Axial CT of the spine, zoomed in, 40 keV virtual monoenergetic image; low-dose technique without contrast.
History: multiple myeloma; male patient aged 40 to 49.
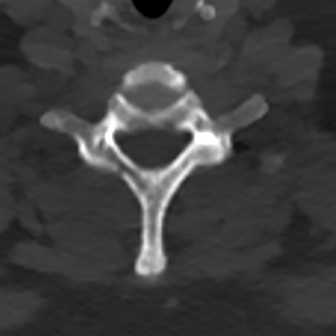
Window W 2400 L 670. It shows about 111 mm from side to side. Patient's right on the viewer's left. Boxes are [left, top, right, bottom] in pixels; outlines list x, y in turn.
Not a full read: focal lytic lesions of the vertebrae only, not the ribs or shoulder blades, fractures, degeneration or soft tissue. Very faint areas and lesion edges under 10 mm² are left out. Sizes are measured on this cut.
The slice lies in the cervical spine.
The slice cuts parts of C6 and C7.
C7 lies at [40, 91, 267, 277].
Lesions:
No lytic lesion is recorded on this cut.